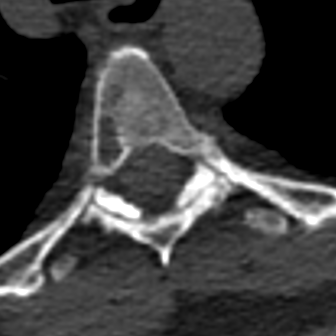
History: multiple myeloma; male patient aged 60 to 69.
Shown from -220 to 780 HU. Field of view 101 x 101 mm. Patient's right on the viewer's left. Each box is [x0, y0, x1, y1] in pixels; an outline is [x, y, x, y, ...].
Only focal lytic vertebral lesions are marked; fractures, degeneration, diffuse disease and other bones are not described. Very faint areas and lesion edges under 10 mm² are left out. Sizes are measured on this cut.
Axial CT slice, enlarged on the vertebra, standard (polyenergetic) image; low-dose technique without contrast.
Thoracic spine.
The slice cuts parts of T5 and T6.
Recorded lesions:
Lytic lesion, 14 x 7 mm, at [97, 117, 121, 163]. 8 x 5 mm lytic lesion, at [104, 84, 122, 109].
Summary: two lytic lesions. The largest measures 14 x 7 mm.